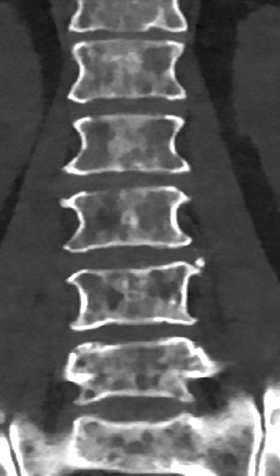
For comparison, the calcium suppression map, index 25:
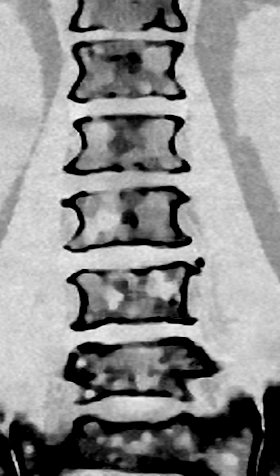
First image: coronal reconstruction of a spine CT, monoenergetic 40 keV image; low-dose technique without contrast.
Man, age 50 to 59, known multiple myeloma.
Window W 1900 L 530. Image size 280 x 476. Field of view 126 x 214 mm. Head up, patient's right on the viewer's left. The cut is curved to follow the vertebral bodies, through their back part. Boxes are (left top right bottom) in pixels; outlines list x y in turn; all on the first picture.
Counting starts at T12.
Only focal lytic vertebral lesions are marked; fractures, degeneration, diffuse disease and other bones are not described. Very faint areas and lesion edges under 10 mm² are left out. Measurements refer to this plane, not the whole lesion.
Levels shown: T12 to L5.
Vertebrae:
T12: (69 0 186 31); L1: (67 39 184 101); L2: (63 114 189 174); L3: (60 187 191 251); L4: (67 259 203 329); L5: (65 336 218 404)
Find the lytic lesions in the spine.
Partly shown osteolytic lesion, in 2 parts, (84 0 98 11) and (80 13 87 27).
11 x 9 mm osteolytic lesion, at (93 68 112 89).
15 x 12 mm osteolytic lesion, at (143 46 170 74).
6 x 4 mm osteolytic lesion, at (143 82 151 92).
4 x 3 mm osteolytic lesion, at (166 86 172 93).
24 x 13 mm osteolytic lesion, in 2 parts (size of the first), (77 121 108 169) and outline (150 120 168 120 172 122 172 134 164 143 167 145 167 149 172 156 180 162 179 166 162 166 160 164 160 153 154 144 151 145 154 150 153 153 150 156 147 155 146 149 150 145 145 142 145 135 141 129 148 126).
21 x 15 mm osteolytic lesion, in 2 parts (size of the first), (135 192 170 235) and outline (106 199 111 199 115 204 115 209 118 211 119 219 115 225 115 229 109 232 106 230 99 230 93 241 86 244 84 242 86 239 84 235 86 230 86 217 89 216 93 218 98 210 105 205 104 201).
22 x 13 mm osteolytic lesion, in 5 parts (size of the first), outline (84 273 95 275 100 279 99 284 101 286 112 288 123 295 123 298 117 302 116 308 111 309 106 303 88 303 93 297 101 298 103 296 97 292 90 294 86 288 82 287 80 276), outline (179 267 184 267 184 271 182 273 182 279 176 282 178 285 177 290 180 294 180 302 176 307 176 293 172 294 167 299 163 299 157 294 152 296 148 289 156 284 156 279 151 274 152 271 158 270 163 273 166 281 172 281 177 274 175 269), (128 304 147 317), (128 274 138 286) and (107 273 121 280).
7 x 4 mm osteolytic lesion, at (94 374 106 384).
25 x 18 mm osteolytic lesion, in 2 parts (size of the first), outline (155 347 163 351 157 358 159 363 168 362 172 358 178 358 178 363 171 363 166 369 158 369 154 368 148 361 146 363 146 376 150 381 154 375 159 375 157 383 149 385 146 388 139 388 136 379 137 372 124 365 124 363 130 365 137 359 134 356 129 356 125 351 131 351 137 356 140 348 151 349) and (114 380 123 388).